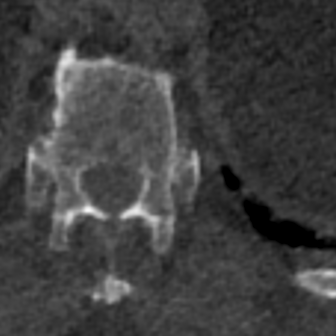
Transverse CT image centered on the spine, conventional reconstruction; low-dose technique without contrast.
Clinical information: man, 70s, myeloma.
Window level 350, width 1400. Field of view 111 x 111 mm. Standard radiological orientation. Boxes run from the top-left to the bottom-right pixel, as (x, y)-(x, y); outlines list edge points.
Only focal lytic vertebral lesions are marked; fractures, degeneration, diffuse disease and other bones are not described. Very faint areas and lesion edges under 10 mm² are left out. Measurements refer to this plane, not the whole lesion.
Thoracic spine.
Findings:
14 x 8 mm osteolytic lesion, at (120, 89)-(143, 129); attenuation near 20 HU.
Summary: one osteolytic lesion.